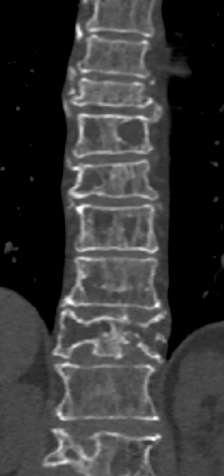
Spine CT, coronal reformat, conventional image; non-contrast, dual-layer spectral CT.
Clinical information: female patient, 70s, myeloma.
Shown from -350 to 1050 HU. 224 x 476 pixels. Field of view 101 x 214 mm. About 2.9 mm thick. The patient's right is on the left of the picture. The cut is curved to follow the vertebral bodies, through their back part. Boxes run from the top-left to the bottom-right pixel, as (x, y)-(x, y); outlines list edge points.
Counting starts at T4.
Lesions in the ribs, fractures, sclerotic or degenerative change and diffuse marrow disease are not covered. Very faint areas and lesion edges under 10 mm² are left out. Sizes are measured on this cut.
Vertebrae in view: T4 to L1.
Levels:
T4: (86, 0)-(155, 36)
T5: (78, 36)-(148, 77)
T6: (73, 78)-(150, 107)
T7: (73, 114)-(151, 157)
T8: (69, 160)-(157, 198)
T9: (75, 205)-(159, 252)
T10: (62, 256)-(159, 307)
T11: (54, 310)-(161, 358)
T12: (56, 363)-(158, 419)
L1: (43, 430)-(161, 475)
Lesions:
0.7 x 0.3 cm lytic lesion, at (112, 52)-(119, 66).
1.6 x 1.2 cm lytic lesion, in 2 parts (size of the first), outline (132, 120) (138, 120) (142, 123) (142, 132) (144, 136) (139, 143) (131, 144) (126, 149) (121, 149) (121, 146) (125, 144) (126, 141) (119, 134) (118, 128) (122, 123) and outline (87, 118) (93, 119) (98, 126) (98, 137) (95, 140) (100, 145) (95, 145) (84, 135) (84, 127).
1.2 x 0.8 cm lytic lesion, at (78, 171)-(100, 191).
0.6 x 0.3 cm lytic lesion, at (125, 181)-(131, 193).
1.5 x 0.8 cm lytic lesion, outline (96, 210) (111, 212) (111, 225) (101, 230) (101, 234) (105, 236) (103, 239) (104, 242) (102, 243) (100, 242) (101, 239) (95, 236) (97, 230) (93, 227) (93, 214).
1.1 x 0.6 cm lytic lesion, in 3 parts (size of the first), (123, 218)-(135, 240), (141, 218)-(146, 232) and (136, 238)-(146, 245).
1.7 x 1.0 cm lytic lesion, outline (96, 264) (98, 264) (99, 269) (102, 271) (102, 282) (99, 285) (105, 292) (105, 297) (102, 301) (89, 298) (82, 285) (82, 281) (91, 274) (91, 267).
1.4 x 1.2 cm lytic lesion, in 2 parts (size of the first), outline (65, 318) (70, 318) (83, 328) (89, 329) (90, 332) (85, 337) (72, 342) (68, 346) (63, 346) (62, 340) (67, 328) and outline (151, 324) (155, 324) (157, 327) (155, 341) (158, 346) (156, 350) (144, 342) (137, 332) (126, 329) (126, 326) (128, 325) (135, 325) (146, 330).
1.3 x 0.6 cm lytic lesion, at (69, 374)-(83, 402).
0.8 x 0.7 cm lytic lesion, at (119, 393)-(135, 407).
0.6 x 0.4 cm lytic lesion, at (65, 449)-(77, 459).
Partly shown lytic lesion, outline (132, 442) (141, 450) (142, 458) (140, 460) (140, 467) (135, 472) (128, 470) (120, 475) (112, 475) (110, 463) (115, 453) (122, 449) (123, 446) (128, 452) (128, 445).